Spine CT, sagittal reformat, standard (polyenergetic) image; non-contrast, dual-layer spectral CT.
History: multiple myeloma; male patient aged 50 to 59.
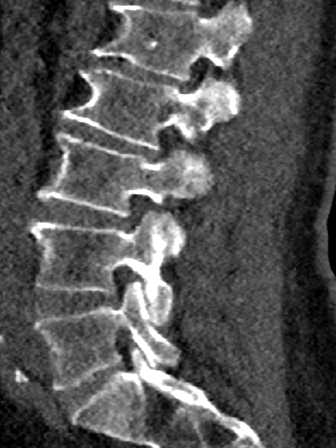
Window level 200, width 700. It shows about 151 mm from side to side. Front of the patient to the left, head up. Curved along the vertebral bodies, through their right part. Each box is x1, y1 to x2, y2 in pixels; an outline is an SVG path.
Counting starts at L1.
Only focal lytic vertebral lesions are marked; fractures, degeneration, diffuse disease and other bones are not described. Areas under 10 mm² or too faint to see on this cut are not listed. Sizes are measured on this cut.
Levels shown: L1 to L5.
Levels:
L1: x1=92 y1=3 x2=252 y2=111
L2: x1=62 y1=69 x2=232 y2=188
L3: x1=38 y1=133 x2=202 y2=254
L4: x1=29 y1=212 x2=174 y2=324
L5: x1=34 y1=283 x2=178 y2=389
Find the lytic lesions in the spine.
No lytic lesion is recorded on this cut.